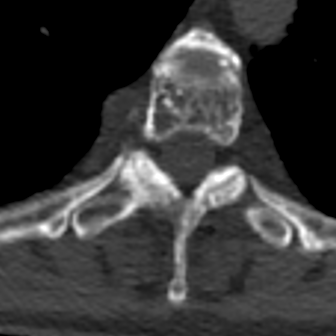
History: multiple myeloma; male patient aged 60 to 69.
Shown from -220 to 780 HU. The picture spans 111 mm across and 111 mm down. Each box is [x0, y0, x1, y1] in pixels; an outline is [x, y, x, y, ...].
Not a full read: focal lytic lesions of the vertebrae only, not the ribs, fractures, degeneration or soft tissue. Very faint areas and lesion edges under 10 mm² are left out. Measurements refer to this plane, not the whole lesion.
Axial CT slice, enlarged on the vertebra, monoenergetic 80 keV image; low-dose, no contrast.
The slice lies in the thoracic spine.
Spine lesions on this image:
12 by 7 mm osteolytic lesion, outline [159, 96, 162, 96, 164, 111, 175, 117, 162, 133, 156, 129, 156, 121, 153, 117, 156, 99]. Osteolytic lesion, 8 by 4 mm, at [166, 84, 184, 106]. 8 by 6 mm osteolytic lesion, at [188, 101, 205, 124]. Osteolytic lesion, 7 by 5 mm, at [210, 90, 229, 109].
In all, four osteolytic lesions on this image. Largest: 12 by 7 mm.